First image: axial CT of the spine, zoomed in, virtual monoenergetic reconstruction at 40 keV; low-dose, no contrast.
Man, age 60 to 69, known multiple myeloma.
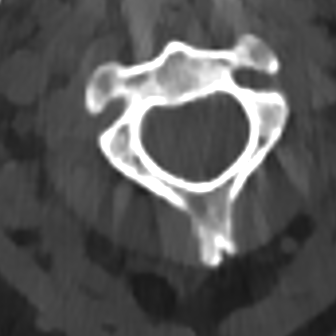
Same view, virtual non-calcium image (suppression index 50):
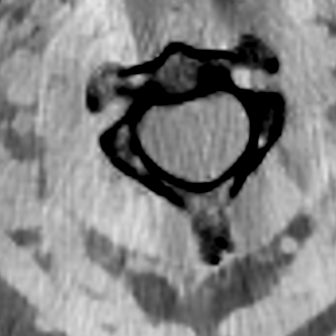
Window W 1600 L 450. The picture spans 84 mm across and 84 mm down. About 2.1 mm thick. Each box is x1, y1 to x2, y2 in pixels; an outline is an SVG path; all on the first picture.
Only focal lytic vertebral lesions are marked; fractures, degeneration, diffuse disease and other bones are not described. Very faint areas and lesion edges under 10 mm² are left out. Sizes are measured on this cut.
This is C2.
C2 lies at x1=86 y1=35 x2=288 y2=264.
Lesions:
No lytic lesion was outlined on this cut.